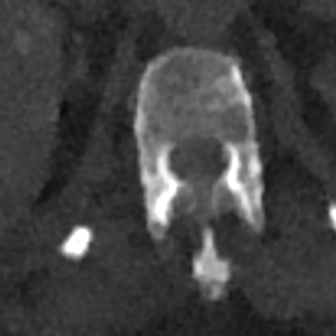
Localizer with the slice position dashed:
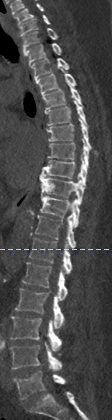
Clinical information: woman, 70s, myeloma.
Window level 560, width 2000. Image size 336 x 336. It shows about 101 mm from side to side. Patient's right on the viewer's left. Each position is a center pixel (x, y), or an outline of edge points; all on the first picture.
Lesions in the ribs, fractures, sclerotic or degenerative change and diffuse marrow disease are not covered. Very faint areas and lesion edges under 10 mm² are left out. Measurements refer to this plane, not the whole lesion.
Top picture: axial CT slice, enlarged on the vertebra, 40 keV virtual monoenergetic image; unenhanced low-dose dual-energy scan.
Levels in the slice: T11 and T12.
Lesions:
[{"label": "focal lytic lesion", "size": "11 mm", "location": "center (233, 124)"}]